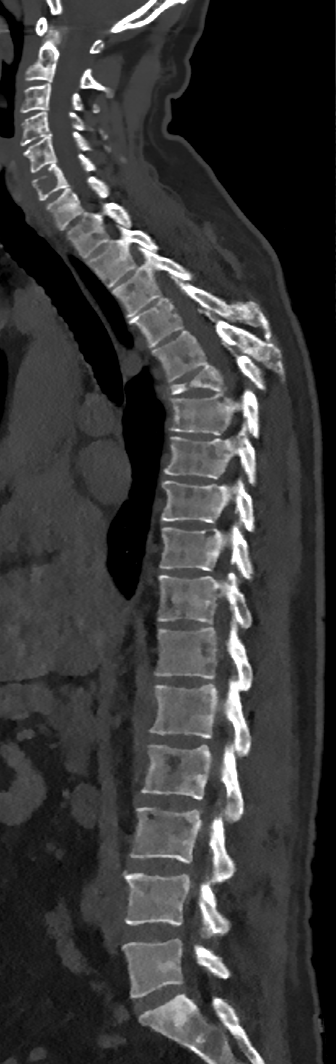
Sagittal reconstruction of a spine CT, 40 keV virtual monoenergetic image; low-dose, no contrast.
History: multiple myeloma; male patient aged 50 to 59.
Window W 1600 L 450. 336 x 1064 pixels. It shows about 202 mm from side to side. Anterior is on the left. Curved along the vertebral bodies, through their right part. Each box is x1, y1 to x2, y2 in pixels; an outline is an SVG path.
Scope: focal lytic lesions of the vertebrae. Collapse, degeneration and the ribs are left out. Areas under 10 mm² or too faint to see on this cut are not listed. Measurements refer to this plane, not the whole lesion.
The image shows C1 to L5.
Lesions:
Osteolytic lesion, 6 x 3 mm, at x1=27 y1=71 x2=35 y2=77. 5 x 3 mm osteolytic lesion, in 2 parts (size of the first), x1=43 y1=50 x2=47 y2=57 and x1=43 y1=60 x2=48 y2=65. Osteolytic lesion, 7 x 4 mm, at x1=27 y1=131 x2=38 y2=138. Osteolytic lesion, 14 x 10 mm, at x1=38 y1=172 x2=57 y2=193. 7 x 5 mm osteolytic lesion, at x1=126 y1=284 x2=134 y2=293. 5 x 3 mm osteolytic lesion, at x1=139 y1=271 x2=146 y2=276. Osteolytic lesion, 6 x 5 mm, at x1=182 y1=355 x2=190 y2=362. 5 x 4 mm osteolytic lesion, at x1=178 y1=403 x2=184 y2=411. Osteolytic lesion, 8 x 6 mm, at x1=207 y1=445 x2=216 y2=458. 7 x 5 mm osteolytic lesion, at x1=185 y1=488 x2=192 y2=497. 7 x 4 mm osteolytic lesion, at x1=204 y1=530 x2=214 y2=536. 9 x 5 mm osteolytic lesion, at x1=165 y1=594 x2=173 y2=607. 8 x 3 mm osteolytic lesion, at x1=201 y1=644 x2=206 y2=656. Osteolytic lesion, 6 x 4 mm, at x1=163 y1=721 x2=169 y2=730. 13 x 8 mm osteolytic lesion, at x1=167 y1=755 x2=180 y2=774. 5 x 4 mm osteolytic lesion, at x1=147 y1=813 x2=153 y2=819.
Total: 16 osteolytic lesions. The largest measures 14 x 10 mm.